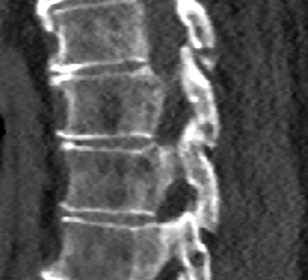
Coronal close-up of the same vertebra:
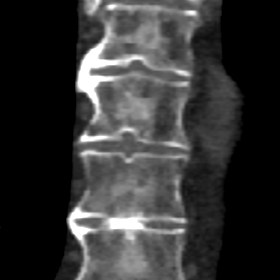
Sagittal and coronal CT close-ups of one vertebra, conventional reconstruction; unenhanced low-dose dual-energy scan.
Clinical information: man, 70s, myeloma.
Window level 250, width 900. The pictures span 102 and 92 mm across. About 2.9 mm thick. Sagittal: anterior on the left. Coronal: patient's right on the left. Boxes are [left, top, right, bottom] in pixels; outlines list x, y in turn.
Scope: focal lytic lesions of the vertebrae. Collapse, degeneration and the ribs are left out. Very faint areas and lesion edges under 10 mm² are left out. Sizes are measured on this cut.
Region: thoracic spine.
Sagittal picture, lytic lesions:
9 mm focal osteolytic lesion, in 2 parts (size of the first), [80, 41, 103, 56] and [83, 19, 94, 31].
14 mm focal osteolytic lesion, at [98, 90, 123, 132].
16 mm focal osteolytic lesion, at [106, 159, 126, 207].
6 mm focal osteolytic lesion, at [136, 158, 150, 174].
8 mm focal osteolytic lesion, at [107, 243, 129, 259].
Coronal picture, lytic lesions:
9 mm focal osteolytic lesion, in 2 parts (size of the first), [117, 11, 137, 34] and [122, 42, 135, 51].
14 mm focal osteolytic lesion, at [161, 21, 186, 62].
11 mm focal osteolytic lesion, at [99, 87, 113, 118].
16 mm focal osteolytic lesion, at [155, 92, 175, 139].
9 mm focal osteolytic lesion, at [85, 162, 102, 189].
8 mm focal osteolytic lesion, at [155, 192, 172, 213].
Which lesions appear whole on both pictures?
The lesion at [98, 90, 123, 132] (sagittal) is the one at [155, 92, 175, 139] (coronal): 8 mm front to back, 7 mm side to side, 16 mm tall.
Sagittal [106, 159, 126, 207] matches coronal [155, 192, 172, 213]; AP 7 mm, transverse 6 mm, craniocaudal 16 mm.
Sagittal [136, 158, 150, 174] matches coronal [85, 162, 102, 189]; AP 5 mm, transverse 6 mm, craniocaudal 9 mm.